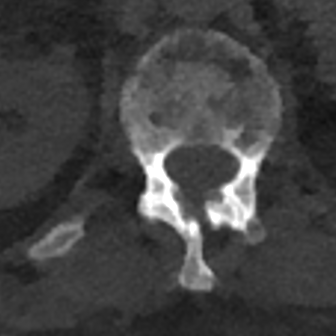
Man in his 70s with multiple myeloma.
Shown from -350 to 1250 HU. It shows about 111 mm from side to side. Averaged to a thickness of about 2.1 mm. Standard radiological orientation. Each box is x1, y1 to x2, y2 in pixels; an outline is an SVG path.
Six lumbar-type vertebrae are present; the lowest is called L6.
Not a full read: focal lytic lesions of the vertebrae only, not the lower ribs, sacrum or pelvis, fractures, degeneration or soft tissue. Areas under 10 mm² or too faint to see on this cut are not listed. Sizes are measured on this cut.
Axial CT of the spine, zoomed in, monoenergetic 40 keV image; unenhanced low-dose dual-energy scan.
The slice lies in the thoracic and lumbar spine.
Recorded lesions:
4 mm lytic lesion, at x1=149 y1=112 x2=160 y2=123. Lytic lesion, 15 mm, at x1=161 y1=47 x2=207 y2=61. 12 mm lytic lesion, at x1=217 y1=59 x2=251 y2=81.
Total: three lytic lesions. Largest: 15 mm.